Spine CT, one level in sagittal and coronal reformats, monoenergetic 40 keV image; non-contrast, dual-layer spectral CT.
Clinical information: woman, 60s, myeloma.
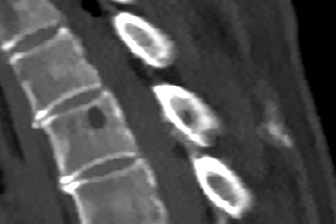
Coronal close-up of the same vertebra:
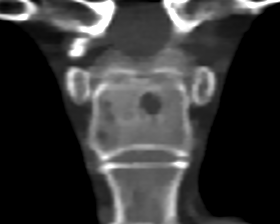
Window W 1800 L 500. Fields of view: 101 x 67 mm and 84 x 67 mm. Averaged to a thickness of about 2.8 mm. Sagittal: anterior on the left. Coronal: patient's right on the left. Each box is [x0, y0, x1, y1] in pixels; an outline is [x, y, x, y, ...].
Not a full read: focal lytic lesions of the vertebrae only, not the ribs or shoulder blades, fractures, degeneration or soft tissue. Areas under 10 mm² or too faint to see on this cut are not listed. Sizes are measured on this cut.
The pictures show the thoracic spine.
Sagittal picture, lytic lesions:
Focal lytic lesion, partly shown, at [0, 0, 15, 25]. Focal lytic lesion, 7 mm, at [88, 107, 106, 129].
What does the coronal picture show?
Focal lytic lesion, 7 mm, at [139, 92, 160, 113].
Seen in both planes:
The lesion at [88, 107, 106, 129] (sagittal) is the one at [139, 92, 160, 113] (coronal): 6 mm front to back, 6 mm side to side, 7 mm tall.